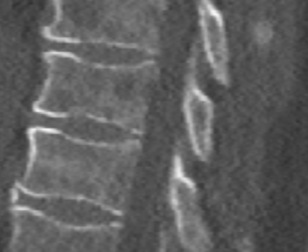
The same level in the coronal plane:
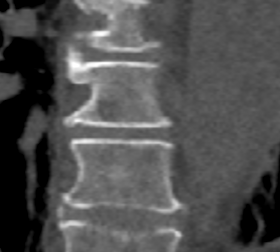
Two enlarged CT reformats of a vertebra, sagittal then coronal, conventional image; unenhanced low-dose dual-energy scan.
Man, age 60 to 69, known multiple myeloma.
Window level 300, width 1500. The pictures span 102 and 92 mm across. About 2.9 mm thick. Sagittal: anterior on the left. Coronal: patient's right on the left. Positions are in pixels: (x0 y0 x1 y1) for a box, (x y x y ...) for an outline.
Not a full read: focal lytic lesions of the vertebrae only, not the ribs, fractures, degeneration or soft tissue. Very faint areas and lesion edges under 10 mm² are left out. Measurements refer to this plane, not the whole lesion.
The pictures show the thoracic spine.
Centered on T9. Also in view: T8, T10 and T11.
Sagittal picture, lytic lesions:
Partly shown lytic lesion, at (62 0 101 31); about 60 HU inside.
8 mm lytic lesion, at (51 88 75 111).
9 mm lytic lesion, at (115 74 132 99).
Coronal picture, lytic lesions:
9 mm lytic lesion, at (98 97 120 120); about 80 HU inside.
5 mm lytic lesion, at (146 151 156 164).
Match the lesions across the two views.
The lesion at (51 88 75 111) (sagittal) is the one at (98 97 120 120) (coronal): 8 mm front to back, 7 mm side to side, 8 mm tall.